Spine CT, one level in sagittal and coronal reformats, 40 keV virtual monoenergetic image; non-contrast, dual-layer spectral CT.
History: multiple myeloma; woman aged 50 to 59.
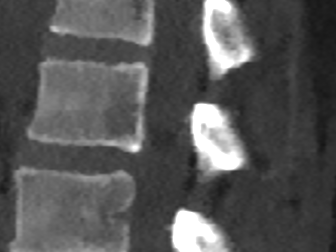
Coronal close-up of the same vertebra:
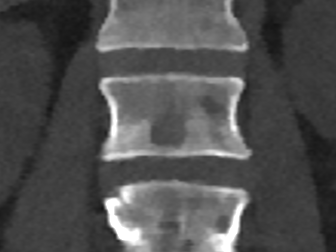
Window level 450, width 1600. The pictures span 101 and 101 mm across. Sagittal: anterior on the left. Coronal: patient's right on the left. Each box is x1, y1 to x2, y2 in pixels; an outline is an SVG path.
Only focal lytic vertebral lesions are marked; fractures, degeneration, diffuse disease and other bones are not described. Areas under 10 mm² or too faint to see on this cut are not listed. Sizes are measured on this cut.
Region: lumbar spine.
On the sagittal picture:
[{"label": "focal lytic lesion", "size": "12 mm", "location": "outline M121 98L136 105L132 113L135 118V131L132 134L112 137L105 126V111Z"}]
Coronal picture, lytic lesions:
[{"label": "focal lytic lesion", "size": "12 mm", "location": "outline M166 110L173 111L182 119L184 135L177 146L160 145L151 141V127L157 117Z"},
{"label": "focal lytic lesion", "size": "8 mm", "location": "x1=200 y1=96 x2=223 y2=115"},
{"label": "focal lytic lesion", "size": "4 mm", "location": "x1=215 y1=216 x2=226 y2=230"}]
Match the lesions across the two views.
Sagittal x1=105 y1=98 x2=136 y2=137 matches coronal x1=151 y1=110 x2=184 y2=146; AP 9 mm, transverse 10 mm, craniocaudal 12 mm.